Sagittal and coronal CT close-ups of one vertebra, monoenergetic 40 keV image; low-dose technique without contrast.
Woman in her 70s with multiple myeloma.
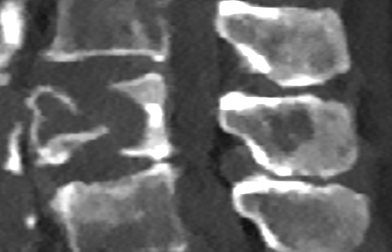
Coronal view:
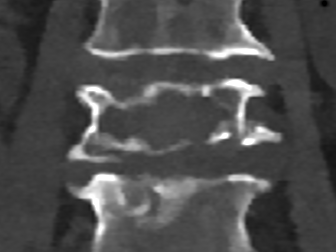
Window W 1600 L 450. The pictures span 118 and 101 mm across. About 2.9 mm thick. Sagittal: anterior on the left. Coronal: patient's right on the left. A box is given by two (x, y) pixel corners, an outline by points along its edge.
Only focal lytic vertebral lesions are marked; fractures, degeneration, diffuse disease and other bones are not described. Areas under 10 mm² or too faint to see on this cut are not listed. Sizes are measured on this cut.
Lumbar spine.
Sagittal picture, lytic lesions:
Partly shown osteolytic lesion, outline (137, 0) (145, 0) (146, 6) (154, 10) (154, 23) (160, 27) (160, 41) (157, 43) (148, 37) (148, 27) (142, 22) (142, 14) (135, 5).
33 x 17 mm osteolytic lesion, outline (68, 86) (104, 86) (120, 94) (144, 113) (140, 136) (131, 141) (98, 140) (109, 131) (109, 123) (103, 122) (94, 123) (89, 130) (52, 133) (43, 140) (41, 125) (49, 124) (54, 118) (44, 113) (47, 105) (39, 101) (39, 97) (54, 99) (58, 109) (68, 110) (73, 116) (83, 113) (80, 101) (70, 95).
17 x 13 mm osteolytic lesion, outline (263, 108) (270, 108) (275, 114) (282, 115) (303, 111) (310, 119) (313, 132) (309, 138) (302, 139) (293, 150) (282, 150) (272, 141) (272, 127) (262, 119).
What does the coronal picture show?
- Partly shown osteolytic lesion, outline (128, 0) (150, 0) (150, 10) (156, 13) (156, 26) (147, 31) (145, 45) (132, 42) (127, 47) (116, 49) (118, 21) (108, 21) (108, 5) (113, 4) (110, 9) (114, 12).
- 47 x 17 mm osteolytic lesion, outline (223, 89) (234, 92) (237, 111) (220, 120) (206, 140) (148, 142) (142, 132) (120, 140) (110, 132) (98, 132) (98, 143) (120, 154) (111, 158) (92, 154) (92, 134) (98, 132) (98, 118) (109, 107) (132, 114) (142, 107) (146, 113) (154, 98) (167, 91) (185, 97) (209, 97).
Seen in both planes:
The lesion at (38, 86)-(144, 141) (sagittal) is the one at (92, 89)-(237, 158) (coronal): 32 mm front to back, 44 mm side to side, 21 mm tall.